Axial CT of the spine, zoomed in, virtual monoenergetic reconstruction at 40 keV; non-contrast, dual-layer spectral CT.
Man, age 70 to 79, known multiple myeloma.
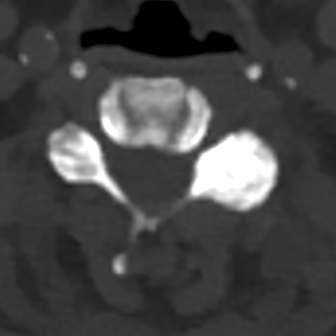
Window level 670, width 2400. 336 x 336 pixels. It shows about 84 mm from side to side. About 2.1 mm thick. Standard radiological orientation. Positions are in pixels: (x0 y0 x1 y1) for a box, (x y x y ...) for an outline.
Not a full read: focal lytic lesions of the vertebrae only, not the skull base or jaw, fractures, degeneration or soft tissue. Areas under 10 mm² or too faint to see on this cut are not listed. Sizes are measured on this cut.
Cervical spine.
Findings:
No focal lytic lesion is marked on this image.